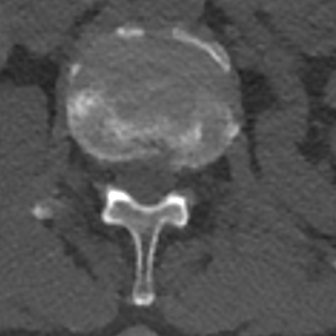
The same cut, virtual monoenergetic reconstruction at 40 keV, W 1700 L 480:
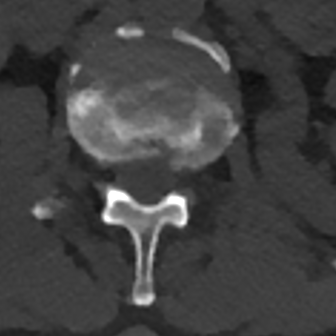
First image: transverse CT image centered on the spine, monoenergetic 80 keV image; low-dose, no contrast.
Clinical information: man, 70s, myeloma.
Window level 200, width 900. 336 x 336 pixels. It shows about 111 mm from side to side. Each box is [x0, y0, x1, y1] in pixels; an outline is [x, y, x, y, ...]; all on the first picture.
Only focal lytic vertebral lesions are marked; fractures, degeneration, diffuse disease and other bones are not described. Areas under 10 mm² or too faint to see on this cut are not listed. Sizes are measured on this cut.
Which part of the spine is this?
Lumbar spine.
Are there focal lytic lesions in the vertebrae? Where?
No focal lytic lesion is marked on this image.